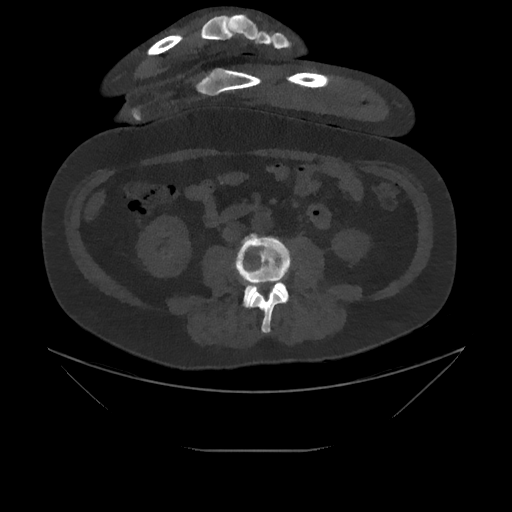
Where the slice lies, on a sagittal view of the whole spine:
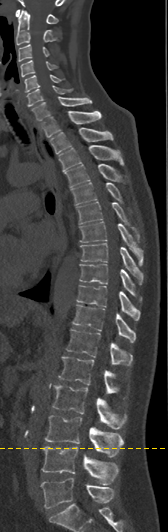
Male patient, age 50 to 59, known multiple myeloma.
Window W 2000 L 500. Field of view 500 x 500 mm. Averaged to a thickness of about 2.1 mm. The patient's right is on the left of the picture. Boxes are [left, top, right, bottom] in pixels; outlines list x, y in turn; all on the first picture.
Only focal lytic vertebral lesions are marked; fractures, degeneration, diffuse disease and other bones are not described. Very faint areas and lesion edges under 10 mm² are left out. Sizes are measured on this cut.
Top picture: axial CT slice of the trunk, monoenergetic 40 keV image; low-dose, no contrast.
Levels in the slice: L3 and L4.
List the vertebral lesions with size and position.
No focal lytic lesion is marked on this image.